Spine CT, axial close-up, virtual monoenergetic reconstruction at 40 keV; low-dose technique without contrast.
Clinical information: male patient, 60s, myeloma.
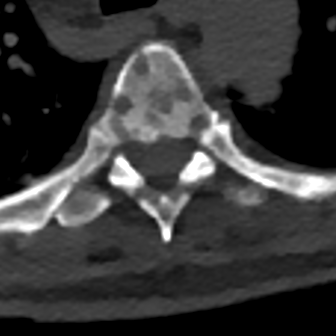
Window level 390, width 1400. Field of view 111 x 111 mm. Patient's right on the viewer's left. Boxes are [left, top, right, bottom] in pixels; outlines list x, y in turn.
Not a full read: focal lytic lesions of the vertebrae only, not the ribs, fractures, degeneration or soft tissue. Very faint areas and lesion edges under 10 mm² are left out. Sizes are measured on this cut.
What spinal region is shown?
Region: thoracic spine.
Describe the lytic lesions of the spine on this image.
7 mm focal osteolytic lesion, in 2 parts (size of the first), [114, 94, 133, 113] and [111, 117, 128, 137].
8 mm focal osteolytic lesion, in 2 parts (size of the first), [174, 78, 193, 101] and [132, 55, 149, 74].
10 mm focal osteolytic lesion, outline [155, 87, 169, 94, 168, 113, 150, 106, 152, 100, 147, 97, 147, 94].
7 mm focal osteolytic lesion, at [188, 114, 208, 131].